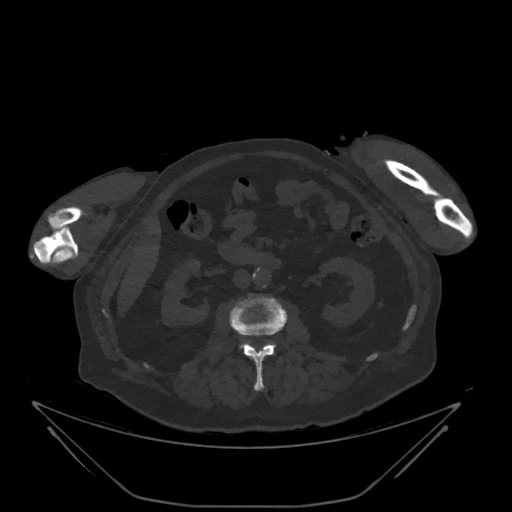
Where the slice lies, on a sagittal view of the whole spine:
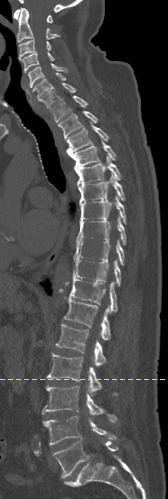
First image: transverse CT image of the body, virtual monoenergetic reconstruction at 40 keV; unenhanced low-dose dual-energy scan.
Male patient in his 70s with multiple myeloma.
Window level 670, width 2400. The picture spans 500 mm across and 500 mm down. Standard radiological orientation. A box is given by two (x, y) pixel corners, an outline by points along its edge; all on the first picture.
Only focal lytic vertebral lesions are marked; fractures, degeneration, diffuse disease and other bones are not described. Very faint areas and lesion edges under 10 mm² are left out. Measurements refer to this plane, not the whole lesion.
The slice passes through L2.
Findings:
No lytic lesion is recorded on this cut.